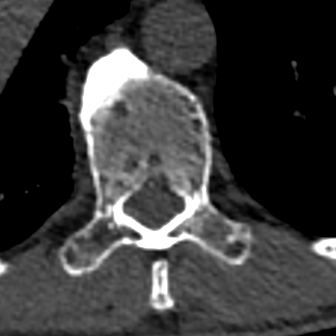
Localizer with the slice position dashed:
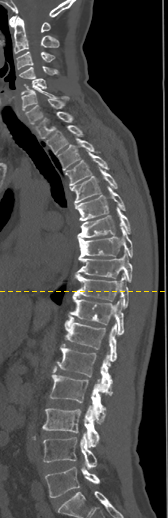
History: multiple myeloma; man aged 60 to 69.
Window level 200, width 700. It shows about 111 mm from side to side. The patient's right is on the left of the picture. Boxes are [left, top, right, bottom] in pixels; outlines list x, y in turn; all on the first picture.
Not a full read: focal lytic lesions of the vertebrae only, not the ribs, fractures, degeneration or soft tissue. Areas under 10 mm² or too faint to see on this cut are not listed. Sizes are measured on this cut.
First image: transverse CT image centered on the spine, conventional reconstruction; low-dose, no contrast.
Levels in the slice: T9 and T10.
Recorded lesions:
4 by 3 mm osteolytic lesion, at [114, 105, 125, 115]. Osteolytic lesion, 5 by 4 mm, at [126, 155, 137, 169].
Total: two osteolytic lesions.